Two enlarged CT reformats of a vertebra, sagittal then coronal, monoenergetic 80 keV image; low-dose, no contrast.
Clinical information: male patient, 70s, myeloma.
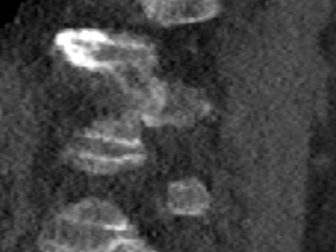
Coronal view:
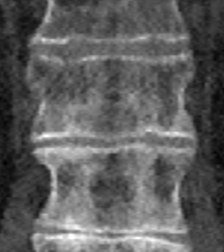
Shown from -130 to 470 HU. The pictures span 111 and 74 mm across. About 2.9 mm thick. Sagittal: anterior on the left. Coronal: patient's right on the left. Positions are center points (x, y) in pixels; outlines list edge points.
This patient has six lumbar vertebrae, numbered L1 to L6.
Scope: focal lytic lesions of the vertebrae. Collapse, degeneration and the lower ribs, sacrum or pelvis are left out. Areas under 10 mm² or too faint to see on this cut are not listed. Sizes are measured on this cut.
Region: thoracic and lumbar spine.
The pictures are centered on T12. Neighbors in view: T11, L1 and L2.
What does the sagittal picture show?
[{"label": "focal lytic lesion", "size": "9 by 4 mm", "location": "center (134, 77)"}]
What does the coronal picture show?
[{"label": "focal lytic lesion", "size": "partly visible", "location": "center (71, 2)"},
{"label": "focal lytic lesion", "size": "9 by 5 mm", "location": "center (108, 27)"},
{"label": "focal lytic lesion", "size": "6 by 4 mm", "location": "center (40, 68)"}]
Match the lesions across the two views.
The lesion at center (134, 77) (sagittal) is the one at center (40, 68) (coronal): 7 mm front to back, 5 mm side to side, 7 mm tall.